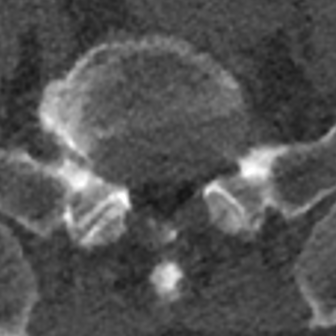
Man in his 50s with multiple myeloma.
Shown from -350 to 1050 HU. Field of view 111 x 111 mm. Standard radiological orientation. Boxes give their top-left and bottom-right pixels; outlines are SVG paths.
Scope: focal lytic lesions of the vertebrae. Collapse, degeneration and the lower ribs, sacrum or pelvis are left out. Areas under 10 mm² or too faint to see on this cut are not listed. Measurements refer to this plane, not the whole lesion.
Spine CT, axial close-up, conventional image; unenhanced low-dose dual-energy scan.
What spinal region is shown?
The slice lies in the lumbar spine.
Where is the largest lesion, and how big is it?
No lytic lesion was outlined on this cut.